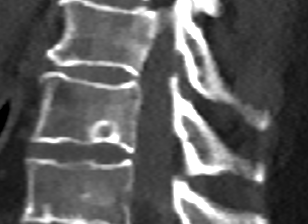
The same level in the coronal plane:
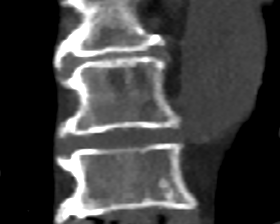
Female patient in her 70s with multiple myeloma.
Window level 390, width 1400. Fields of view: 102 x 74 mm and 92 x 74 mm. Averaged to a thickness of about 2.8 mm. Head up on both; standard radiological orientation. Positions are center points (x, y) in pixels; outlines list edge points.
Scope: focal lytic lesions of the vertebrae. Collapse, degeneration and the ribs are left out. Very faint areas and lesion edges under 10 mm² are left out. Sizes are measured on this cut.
Spine CT, one level in sagittal and coronal reformats, 40 keV virtual monoenergetic image; unenhanced low-dose dual-energy scan.
Thoracic spine.
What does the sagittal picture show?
10 x 6 mm lytic lesion, outline (84, 38) (91, 38) (91, 54) (81, 57) (74, 51) (69, 54) (65, 53) (74, 40) (77, 42). Lytic lesion, 6 x 5 mm, at center (61, 92).
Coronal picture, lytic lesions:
10 x 6 mm lytic lesion, outline (106, 26) (114, 31) (118, 28) (123, 29) (124, 38) (114, 43) (98, 46) (97, 38) (100, 29). Lytic lesion, 8 x 6 mm, at center (115, 79). 6 x 3 mm lytic lesion, at center (139, 75).
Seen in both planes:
Sagittal center (78, 47) matches coronal center (110, 36); AP 9 mm, transverse 9 mm, craniocaudal 7 mm.
Sagittal center (61, 92) matches coronal center (139, 75); AP 5 mm, transverse 3 mm, craniocaudal 6 mm.